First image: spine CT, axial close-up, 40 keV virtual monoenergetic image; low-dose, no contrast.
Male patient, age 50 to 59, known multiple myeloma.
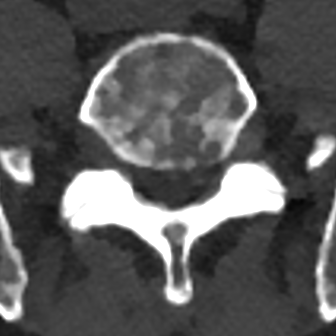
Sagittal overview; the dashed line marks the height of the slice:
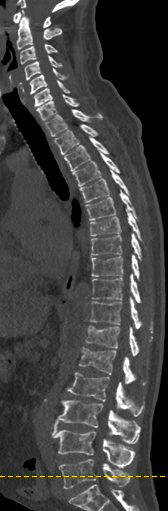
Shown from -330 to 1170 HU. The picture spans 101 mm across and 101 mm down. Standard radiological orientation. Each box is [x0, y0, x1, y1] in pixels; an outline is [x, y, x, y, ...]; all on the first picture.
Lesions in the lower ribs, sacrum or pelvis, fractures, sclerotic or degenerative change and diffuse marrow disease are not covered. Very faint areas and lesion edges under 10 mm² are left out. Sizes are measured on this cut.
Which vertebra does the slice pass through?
This is L5.
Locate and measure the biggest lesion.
35 x 18 mm lytic lesion, in 3 parts (size of the first), outline [207, 59, 219, 59, 235, 80, 223, 80, 185, 119, 190, 125, 201, 127, 204, 133, 198, 146, 201, 151, 211, 141, 220, 146, 216, 156, 204, 162, 192, 156, 184, 159, 156, 156, 155, 142, 169, 144, 172, 141, 172, 122, 168, 114, 189, 89, 186, 80, 210, 76, 205, 69], outline [147, 116, 152, 116, 153, 121, 141, 133, 140, 140, 137, 143, 127, 140, 126, 133] and outline [234, 92, 245, 104, 245, 111, 236, 117, 227, 112].
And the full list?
14 x 8 mm lytic lesion, in 3 parts (size of the first), outline [124, 56, 147, 60, 146, 64, 141, 64, 135, 69, 134, 92, 130, 99, 124, 99, 120, 95, 120, 84, 113, 75], outline [101, 88, 105, 88, 106, 95, 121, 107, 120, 112, 111, 115, 101, 114, 101, 101, 98, 95] and outline [159, 43, 175, 47, 175, 54, 171, 58, 154, 58, 154, 50].
35 x 18 mm lytic lesion, in 3 parts (size of the first), outline [207, 59, 219, 59, 235, 80, 223, 80, 185, 119, 190, 125, 201, 127, 204, 133, 198, 146, 201, 151, 211, 141, 220, 146, 216, 156, 204, 162, 192, 156, 184, 159, 156, 156, 155, 142, 169, 144, 172, 141, 172, 122, 168, 114, 189, 89, 186, 80, 210, 76, 205, 69], outline [147, 116, 152, 116, 153, 121, 141, 133, 140, 140, 137, 143, 127, 140, 126, 133] and outline [234, 92, 245, 104, 245, 111, 236, 117, 227, 112].